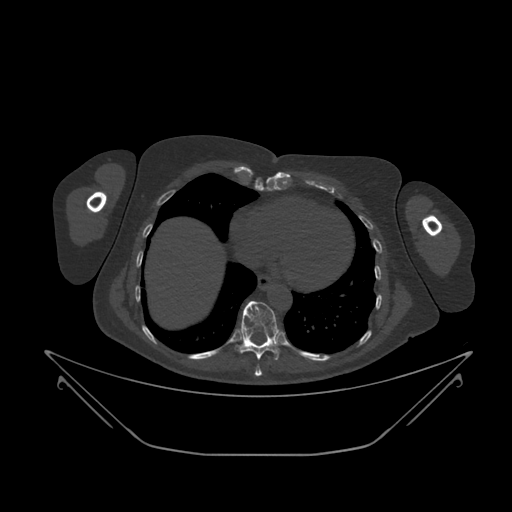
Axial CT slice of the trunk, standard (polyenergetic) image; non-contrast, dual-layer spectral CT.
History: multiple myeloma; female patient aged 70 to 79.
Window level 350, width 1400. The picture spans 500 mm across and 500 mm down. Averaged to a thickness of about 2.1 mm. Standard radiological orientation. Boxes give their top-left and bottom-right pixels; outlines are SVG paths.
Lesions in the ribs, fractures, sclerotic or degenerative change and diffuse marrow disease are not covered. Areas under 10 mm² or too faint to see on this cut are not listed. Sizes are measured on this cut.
Region: thoracic spine.
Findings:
Lytic lesion, 12 mm, in 4 parts (size of the first), x1=244 y1=316 x2=253 y2=327, x1=257 y1=304 x2=266 y2=310, x1=248 y1=305 x2=255 y2=314 and x1=256 y1=327 x2=262 y2=330; attenuation near 20 HU. 7 mm lytic lesion, at x1=266 y1=320 x2=270 y2=325. 7 mm lytic lesion, at x1=269 y1=330 x2=273 y2=336.
In all, three lytic lesions on this image. The largest measures 12 mm.